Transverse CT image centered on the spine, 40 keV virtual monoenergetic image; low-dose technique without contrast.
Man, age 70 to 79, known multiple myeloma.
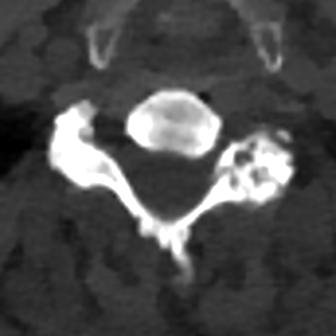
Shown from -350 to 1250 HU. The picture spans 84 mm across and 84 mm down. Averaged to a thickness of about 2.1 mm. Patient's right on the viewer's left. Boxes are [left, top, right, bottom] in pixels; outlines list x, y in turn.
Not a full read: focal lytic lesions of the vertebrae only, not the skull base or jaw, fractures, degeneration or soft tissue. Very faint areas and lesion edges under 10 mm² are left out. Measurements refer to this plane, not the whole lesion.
The slice lies in the cervical spine.
Vertebra: [47, 88, 286, 278].
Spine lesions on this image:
No lytic lesion was outlined on this cut.